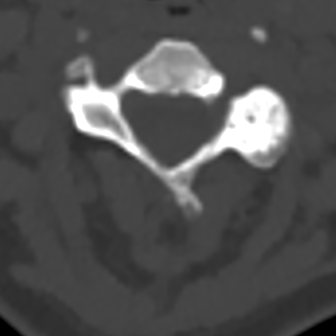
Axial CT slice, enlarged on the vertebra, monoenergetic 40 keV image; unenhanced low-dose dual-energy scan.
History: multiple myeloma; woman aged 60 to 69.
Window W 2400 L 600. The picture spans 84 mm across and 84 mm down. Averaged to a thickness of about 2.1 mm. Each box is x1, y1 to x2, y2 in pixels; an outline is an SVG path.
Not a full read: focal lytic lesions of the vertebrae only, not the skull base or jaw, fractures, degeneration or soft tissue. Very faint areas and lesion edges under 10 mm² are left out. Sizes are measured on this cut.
Cervical spine.
Vertebra: x1=62 y1=38 x2=290 y2=213.
Lesions:
No lytic lesion was outlined on this cut.